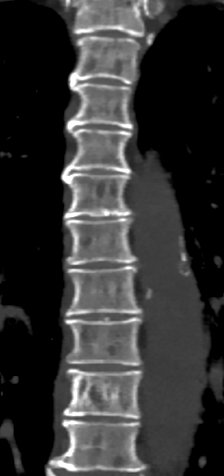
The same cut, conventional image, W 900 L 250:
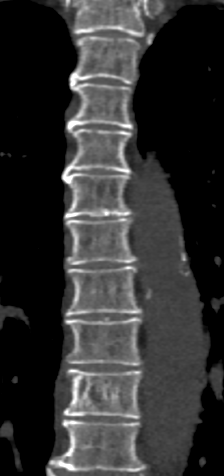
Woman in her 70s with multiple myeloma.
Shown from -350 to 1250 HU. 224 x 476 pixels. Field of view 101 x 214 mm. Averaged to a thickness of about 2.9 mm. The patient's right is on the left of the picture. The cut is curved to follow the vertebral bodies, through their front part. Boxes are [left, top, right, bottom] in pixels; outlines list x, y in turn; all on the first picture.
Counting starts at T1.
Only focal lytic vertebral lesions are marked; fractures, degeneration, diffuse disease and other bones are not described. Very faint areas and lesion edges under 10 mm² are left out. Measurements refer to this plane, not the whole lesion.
Top picture: spine CT, coronal reformat, monoenergetic 40 keV image; non-contrast, dual-layer spectral CT.
Vertebrae in view: T1 to T10.
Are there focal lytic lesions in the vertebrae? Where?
[{"label": "lytic lesion", "size": "8 x 5 mm", "location": "[83, 57, 95, 71]"},
{"label": "lytic lesion", "size": "7 x 4 mm", "location": "[112, 60, 121, 73]"},
{"label": "lytic lesion", "size": "5 x 3 mm", "location": "[114, 105, 121, 116]"},
{"label": "lytic lesion", "size": "9 x 5 mm", "location": "[100, 153, 119, 163]"},
{"label": "lytic lesion", "size": "7 x 4 mm", "location": "seen as 2 separate areas, of which the first was measured, [96, 183, 104, 197] and [109, 181, 117, 196]"},
{"label": "lytic lesion", "size": "6 x 3 mm", "location": "[81, 237, 91, 247]"},
{"label": "lytic lesion", "size": "8 x 6 mm", "location": "[81, 326, 95, 342]"},
{"label": "lytic lesion", "size": "6 x 3 mm", "location": "[107, 342, 117, 353]"},
{"label": "lytic lesion", "size": "8 x 4 mm", "location": "[90, 388, 100, 402]"},
{"label": "lytic lesion", "size": "5 x 4 mm", "location": "[114, 458, 124, 467]"}]